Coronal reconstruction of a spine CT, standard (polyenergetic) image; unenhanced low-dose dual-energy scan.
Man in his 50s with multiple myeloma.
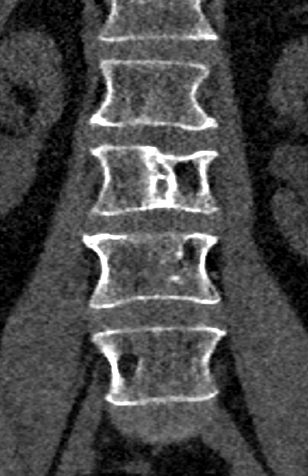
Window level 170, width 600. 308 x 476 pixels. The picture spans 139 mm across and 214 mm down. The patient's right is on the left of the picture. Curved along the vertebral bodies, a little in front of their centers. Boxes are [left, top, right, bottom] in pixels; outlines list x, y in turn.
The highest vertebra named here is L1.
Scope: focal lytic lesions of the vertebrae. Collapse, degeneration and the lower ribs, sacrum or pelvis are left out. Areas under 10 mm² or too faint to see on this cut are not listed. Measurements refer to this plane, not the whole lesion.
The image shows L1 to L5.
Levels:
L1: [99, 0, 217, 41]
L2: [90, 60, 216, 129]
L3: [92, 146, 217, 214]
L4: [83, 233, 219, 307]
L5: [92, 327, 224, 404]
Spine lesions on this image:
| Label | Size on this cut | Position |
|---|---|---|
| focal lytic lesion | 7 x 5 mm | [131, 94, 143, 107] |
| focal lytic lesion | 13 x 5 mm | [113, 168, 124, 196] |
| focal lytic lesion | 17 x 10 mm | in 2 parts (size of the first), [175, 161, 200, 195] and [156, 181, 165, 196] |
| focal lytic lesion | 12 x 7 mm | [183, 240, 197, 265] |
| focal lytic lesion | 17 x 9 mm | [118, 346, 137, 384] |